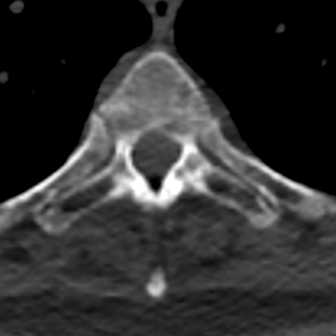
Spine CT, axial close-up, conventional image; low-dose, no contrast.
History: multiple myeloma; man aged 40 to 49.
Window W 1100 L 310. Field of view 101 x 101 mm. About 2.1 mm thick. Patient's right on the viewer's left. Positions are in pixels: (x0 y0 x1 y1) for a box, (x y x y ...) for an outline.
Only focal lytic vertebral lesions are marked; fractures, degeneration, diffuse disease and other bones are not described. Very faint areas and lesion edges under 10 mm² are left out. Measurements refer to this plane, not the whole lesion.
Thoracic spine.
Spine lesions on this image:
No lytic lesion was outlined on this cut.